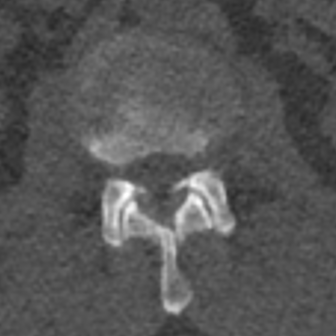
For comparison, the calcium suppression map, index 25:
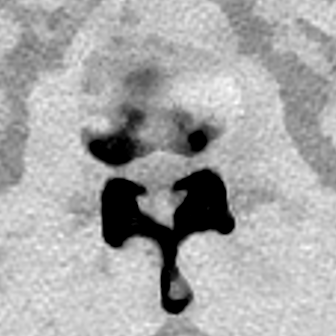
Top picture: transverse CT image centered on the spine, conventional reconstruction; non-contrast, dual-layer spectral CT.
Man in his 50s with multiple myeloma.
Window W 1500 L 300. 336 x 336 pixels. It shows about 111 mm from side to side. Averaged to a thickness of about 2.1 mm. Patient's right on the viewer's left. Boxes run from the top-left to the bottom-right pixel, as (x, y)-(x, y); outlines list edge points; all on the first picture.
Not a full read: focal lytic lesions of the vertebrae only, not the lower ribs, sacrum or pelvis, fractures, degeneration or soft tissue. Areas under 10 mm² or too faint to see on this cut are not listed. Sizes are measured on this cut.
Region: lumbar spine.
Lesions:
No lytic lesion is recorded on this cut.